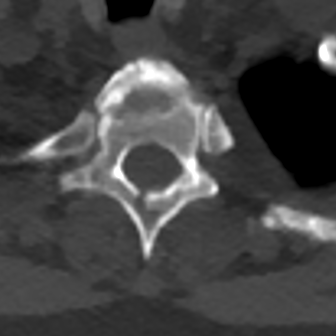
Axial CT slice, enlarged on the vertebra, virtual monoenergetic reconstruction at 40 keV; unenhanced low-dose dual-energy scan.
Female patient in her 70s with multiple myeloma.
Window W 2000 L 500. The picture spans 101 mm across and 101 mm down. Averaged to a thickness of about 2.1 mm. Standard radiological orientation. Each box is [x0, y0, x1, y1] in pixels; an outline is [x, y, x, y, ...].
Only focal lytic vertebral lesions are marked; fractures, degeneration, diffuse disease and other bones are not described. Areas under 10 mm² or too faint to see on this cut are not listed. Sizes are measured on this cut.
The slice lies in the thoracic spine.
The slice cuts parts of T1 and T2.
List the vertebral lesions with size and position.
No focal lytic lesion is marked on this image.